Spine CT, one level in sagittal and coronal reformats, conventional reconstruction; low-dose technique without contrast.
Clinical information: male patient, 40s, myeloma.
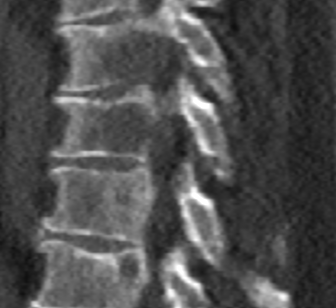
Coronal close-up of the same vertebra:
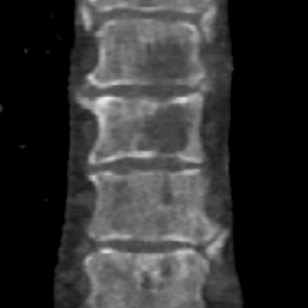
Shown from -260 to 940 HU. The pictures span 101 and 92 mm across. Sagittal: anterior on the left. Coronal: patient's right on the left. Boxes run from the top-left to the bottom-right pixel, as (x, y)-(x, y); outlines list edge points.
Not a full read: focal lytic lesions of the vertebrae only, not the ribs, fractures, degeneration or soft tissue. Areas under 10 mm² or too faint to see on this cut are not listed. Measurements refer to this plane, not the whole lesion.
Thoracic spine.
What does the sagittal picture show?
- Lytic lesion, 17 mm, outline (131, 31) (144, 34) (135, 54) (134, 76) (130, 82) (114, 82) (113, 76) (103, 66) (102, 56) (108, 51) (115, 53) (120, 45) (128, 42) (133, 36).
- Lytic lesion, 20 mm, outline (130, 105) (137, 107) (151, 131) (136, 150) (117, 152) (98, 140) (86, 143) (90, 128) (94, 127) (98, 131) (103, 128) (100, 117) (102, 114) (114, 107).
- Lytic lesion, 5 mm, at (116, 192)-(129, 205).
- Lytic lesion, 7 mm, outline (127, 255) (132, 257) (138, 267) (137, 272) (130, 278) (125, 277) (119, 270).
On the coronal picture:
- Lytic lesion, 14 mm, outline (173, 44) (182, 48) (189, 67) (188, 72) (173, 82) (153, 81) (141, 68) (155, 57) (169, 55) (169, 48).
- Lytic lesion, 18 mm, outline (168, 107) (180, 108) (187, 123) (189, 138) (183, 148) (175, 152) (161, 152) (155, 148) (139, 150) (138, 144) (144, 137) (144, 123).
- Lytic lesion, 6 mm, at (160, 186)-(172, 204).
- Lytic lesion, 5 mm, at (160, 261)-(172, 276).
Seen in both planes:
Sagittal (102, 31)-(144, 82) matches coronal (141, 44)-(189, 82); AP 13 mm, transverse 14 mm, craniocaudal 15 mm.
The lesion at (85, 105)-(151, 152) (sagittal) is the one at (138, 107)-(189, 152) (coronal): 20 mm front to back, 15 mm side to side, 14 mm tall.
The lesion at (116, 192)-(129, 205) (sagittal) is the one at (160, 186)-(172, 204) (coronal): 4 mm front to back, 4 mm side to side, 6 mm tall.
The lesion at (119, 255)-(138, 278) (sagittal) is the one at (160, 261)-(172, 276) (coronal): 6 mm front to back, 4 mm side to side, 7 mm tall.